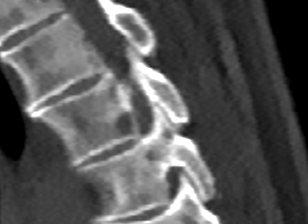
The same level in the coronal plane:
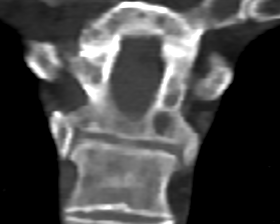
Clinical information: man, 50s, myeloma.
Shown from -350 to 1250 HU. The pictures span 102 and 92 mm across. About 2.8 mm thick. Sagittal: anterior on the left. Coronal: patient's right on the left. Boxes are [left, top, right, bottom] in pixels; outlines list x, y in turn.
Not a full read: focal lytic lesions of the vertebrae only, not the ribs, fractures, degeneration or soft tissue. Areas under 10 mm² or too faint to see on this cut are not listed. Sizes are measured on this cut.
Spine CT, one level in sagittal and coronal reformats, 40 keV virtual monoenergetic image; low-dose, no contrast.
The pictures show the thoracic spine.
The pictures are centered on T4. Also in view: T2, T3, T5 and T6.
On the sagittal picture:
- 0.7 x 0.4 cm focal osteolytic lesion, at [73, 116, 86, 133].
- 0.7 x 0.5 cm focal osteolytic lesion, at [115, 114, 131, 134].
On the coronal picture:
Partly shown focal osteolytic lesion, at [212, 0, 238, 17].
0.7 x 0.5 cm focal osteolytic lesion, at [153, 112, 168, 133].
0.7 x 0.4 cm focal osteolytic lesion, at [164, 91, 179, 107].
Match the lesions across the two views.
Sagittal [115, 114, 131, 134] matches coronal [153, 112, 168, 133]; AP 5 mm, transverse 5 mm, craniocaudal 7 mm.